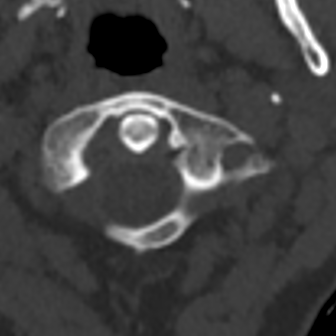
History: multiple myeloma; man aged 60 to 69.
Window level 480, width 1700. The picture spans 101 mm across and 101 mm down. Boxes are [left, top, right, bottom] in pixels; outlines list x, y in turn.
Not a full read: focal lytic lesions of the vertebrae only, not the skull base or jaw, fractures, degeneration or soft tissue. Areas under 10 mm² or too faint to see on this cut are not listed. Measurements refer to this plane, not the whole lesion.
Axial CT slice, enlarged on the vertebra, conventional image; unenhanced low-dose dual-energy scan.
Levels in the slice: C1 and C2.
Lesions:
No lytic lesion is recorded on this cut.